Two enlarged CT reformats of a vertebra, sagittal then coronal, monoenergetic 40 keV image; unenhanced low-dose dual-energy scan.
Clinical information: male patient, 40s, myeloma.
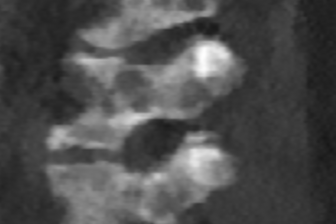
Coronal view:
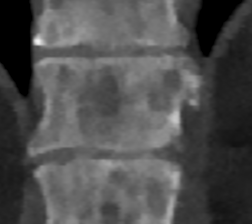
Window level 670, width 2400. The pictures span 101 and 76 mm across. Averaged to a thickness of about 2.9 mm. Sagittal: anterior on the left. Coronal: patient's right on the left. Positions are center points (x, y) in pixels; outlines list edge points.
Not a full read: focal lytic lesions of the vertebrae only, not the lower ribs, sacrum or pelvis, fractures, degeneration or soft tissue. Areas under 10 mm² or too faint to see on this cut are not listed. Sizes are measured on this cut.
The pictures show the thoracic and lumbar spine.
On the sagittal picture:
- Osteolytic lesion, partly visible, at center (193, 5).
- Osteolytic lesion, 0.7 x 0.3 cm, at center (73, 69).
- Osteolytic lesion, 0.9 x 0.6 cm, outline (132, 69) (143, 78) (143, 85) (124, 91) (118, 86) (115, 78) (120, 72).
- Osteolytic lesion, 0.5 x 0.4 cm, at center (139, 102).
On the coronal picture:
- Osteolytic lesion, 0.6 x 0.5 cm, at center (171, 79).
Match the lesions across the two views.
The lesion at center (129, 80) (sagittal) is the one at center (171, 79) (coronal): 8 mm front to back, 5 mm side to side, 7 mm tall.